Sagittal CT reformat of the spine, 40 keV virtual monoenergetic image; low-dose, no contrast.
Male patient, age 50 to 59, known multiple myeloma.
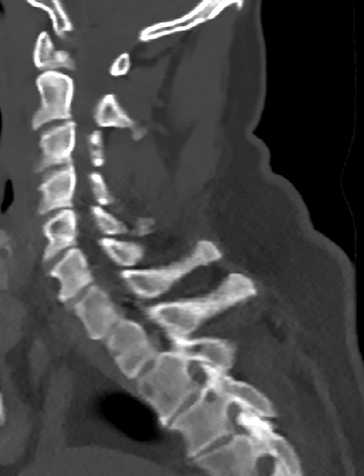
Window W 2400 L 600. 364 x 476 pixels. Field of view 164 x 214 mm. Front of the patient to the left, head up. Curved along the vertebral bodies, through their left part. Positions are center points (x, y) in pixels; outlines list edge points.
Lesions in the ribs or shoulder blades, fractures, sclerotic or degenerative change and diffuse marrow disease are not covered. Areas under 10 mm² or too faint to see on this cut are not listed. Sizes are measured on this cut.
Vertebrae in view: C1 to T4.
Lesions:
Focal osteolytic lesion, 0.5 x 0.3 cm, at center (57, 225). 0.6 x 0.4 cm focal osteolytic lesion, at center (148, 389). 0.5 x 0.4 cm focal osteolytic lesion, at center (209, 397).
Total: three focal osteolytic lesions.